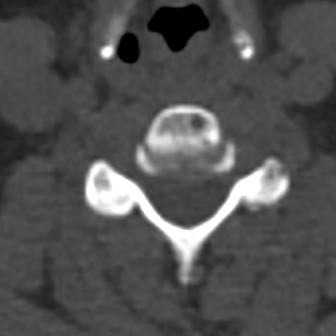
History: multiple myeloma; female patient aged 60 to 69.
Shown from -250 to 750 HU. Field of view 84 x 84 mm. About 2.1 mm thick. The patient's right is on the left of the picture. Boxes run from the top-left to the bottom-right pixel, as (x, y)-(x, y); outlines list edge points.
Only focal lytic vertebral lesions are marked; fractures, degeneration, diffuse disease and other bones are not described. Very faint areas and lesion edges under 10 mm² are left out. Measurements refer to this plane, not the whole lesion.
Axial CT of the spine, zoomed in, standard (polyenergetic) image; non-contrast, dual-layer spectral CT.
Cervical spine.
Levels in the slice: C4 and C5.
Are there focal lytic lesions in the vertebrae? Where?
No lytic lesion was outlined on this cut.